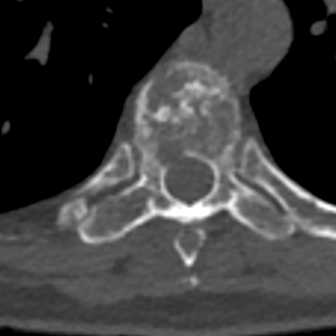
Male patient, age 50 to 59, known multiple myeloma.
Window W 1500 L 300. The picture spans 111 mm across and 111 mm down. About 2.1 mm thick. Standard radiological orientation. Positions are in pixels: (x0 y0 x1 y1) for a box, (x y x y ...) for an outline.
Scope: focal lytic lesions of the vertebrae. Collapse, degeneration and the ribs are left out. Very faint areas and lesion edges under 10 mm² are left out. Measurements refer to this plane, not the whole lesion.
Axial CT of the spine, zoomed in, standard (polyenergetic) image; low-dose, no contrast.
Thoracic spine.
The vertebra's cross-section is at (81 60 293 242).
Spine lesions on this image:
Osteolytic lesion, 16 mm, at (149 71 187 109). 9 mm osteolytic lesion, at (158 142 181 162). 6 mm osteolytic lesion, in 3 parts (size of the first), (194 125 207 138), (211 101 231 111) and (217 118 228 132).
Summary: three osteolytic lesions. The largest measures 16 mm.